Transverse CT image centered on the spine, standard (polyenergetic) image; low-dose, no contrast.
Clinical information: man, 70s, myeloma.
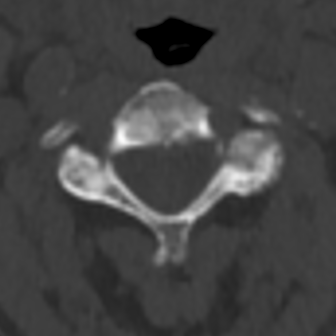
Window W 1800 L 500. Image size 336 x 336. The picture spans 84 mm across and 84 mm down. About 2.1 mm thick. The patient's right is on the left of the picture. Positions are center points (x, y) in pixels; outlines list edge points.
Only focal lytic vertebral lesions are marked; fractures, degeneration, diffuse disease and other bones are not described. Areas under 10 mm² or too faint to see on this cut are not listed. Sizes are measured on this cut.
The slice lies in the cervical spine.
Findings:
No lytic lesion was outlined on this cut.